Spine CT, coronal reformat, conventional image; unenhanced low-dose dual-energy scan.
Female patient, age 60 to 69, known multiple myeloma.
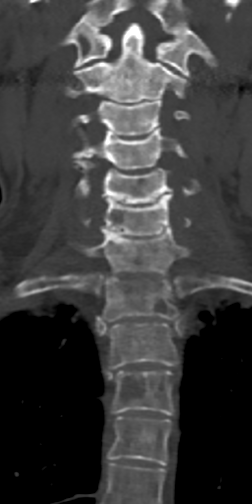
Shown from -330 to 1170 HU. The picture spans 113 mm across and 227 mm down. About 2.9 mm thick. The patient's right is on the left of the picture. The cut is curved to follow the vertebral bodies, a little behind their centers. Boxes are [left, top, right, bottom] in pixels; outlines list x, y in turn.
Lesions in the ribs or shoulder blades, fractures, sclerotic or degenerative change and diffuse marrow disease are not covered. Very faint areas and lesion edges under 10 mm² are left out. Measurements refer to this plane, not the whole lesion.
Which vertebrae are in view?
Levels shown: C1 to T5.
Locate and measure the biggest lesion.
Focal osteolytic lesion, 1.4 x 1.1 cm, at [119, 377, 144, 401]; about 60 HU inside.
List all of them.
- Focal osteolytic lesion, 0.7 x 0.5 cm, at [111, 212, 123, 223].
- Focal osteolytic lesion, 0.7 x 0.6 cm, at [154, 300, 166, 312].
- Focal osteolytic lesion, 1.4 x 1.1 cm, at [119, 377, 144, 401]; about 60 HU inside.
- Focal osteolytic lesion, 0.5 x 0.3 cm, at [150, 486, 157, 496].